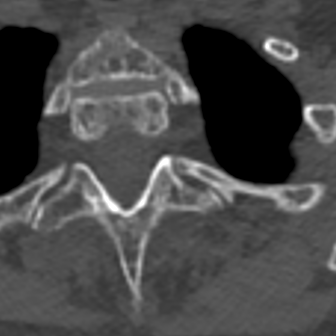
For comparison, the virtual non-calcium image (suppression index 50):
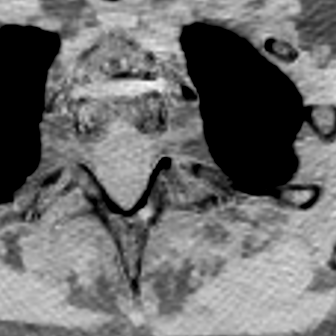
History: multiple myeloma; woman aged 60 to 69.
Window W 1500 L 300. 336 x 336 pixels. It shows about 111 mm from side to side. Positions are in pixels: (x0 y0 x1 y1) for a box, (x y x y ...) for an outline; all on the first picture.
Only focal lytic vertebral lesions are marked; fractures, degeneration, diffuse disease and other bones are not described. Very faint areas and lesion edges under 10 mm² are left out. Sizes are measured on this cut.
Top picture: spine CT, axial close-up, standard (polyenergetic) image; non-contrast, dual-layer spectral CT.
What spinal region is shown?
Thoracic spine.
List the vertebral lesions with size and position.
8 x 7 mm lytic lesion, in 2 parts (size of the first), (126 48 146 70) and (109 57 119 71).